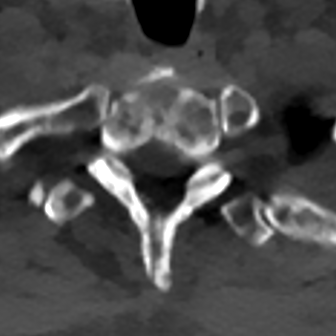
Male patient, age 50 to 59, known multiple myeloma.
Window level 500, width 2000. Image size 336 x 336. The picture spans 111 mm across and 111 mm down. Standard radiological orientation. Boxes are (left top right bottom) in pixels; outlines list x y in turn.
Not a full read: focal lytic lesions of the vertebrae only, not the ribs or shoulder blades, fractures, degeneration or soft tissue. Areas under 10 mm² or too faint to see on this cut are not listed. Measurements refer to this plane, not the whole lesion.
Axial CT of the spine, zoomed in, virtual monoenergetic reconstruction at 40 keV; unenhanced low-dose dual-energy scan.
Region: thoracic spine.
The vertebra's cross-section is at (89 89 231 289).
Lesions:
Osteolytic lesion, 6 x 3 mm, at (120 111 128 127). Osteolytic lesion, 13 x 11 mm, outline (192 102 209 110 212 128 208 133 194 133 188 139 178 132 178 127 183 125 191 131 198 129 196 125 190 124 187 118 187 106).
Summary: two osteolytic lesions. Largest: 13 x 11 mm.